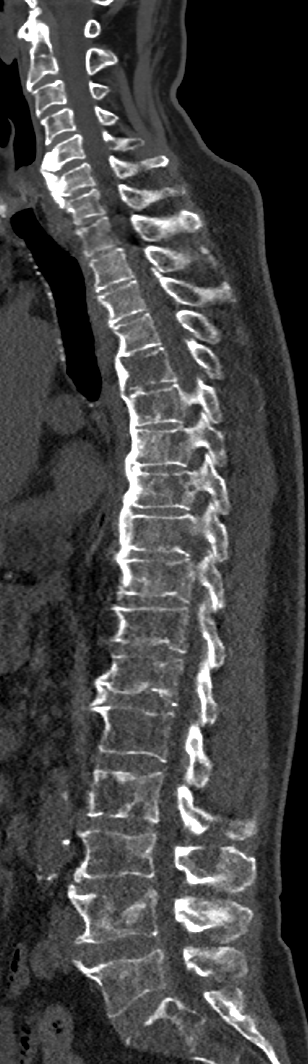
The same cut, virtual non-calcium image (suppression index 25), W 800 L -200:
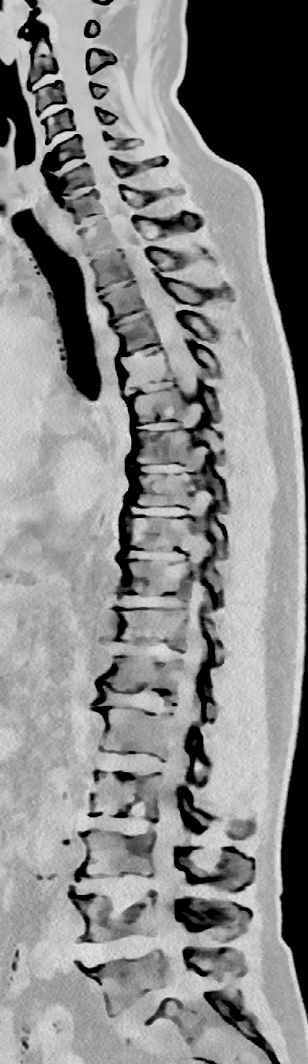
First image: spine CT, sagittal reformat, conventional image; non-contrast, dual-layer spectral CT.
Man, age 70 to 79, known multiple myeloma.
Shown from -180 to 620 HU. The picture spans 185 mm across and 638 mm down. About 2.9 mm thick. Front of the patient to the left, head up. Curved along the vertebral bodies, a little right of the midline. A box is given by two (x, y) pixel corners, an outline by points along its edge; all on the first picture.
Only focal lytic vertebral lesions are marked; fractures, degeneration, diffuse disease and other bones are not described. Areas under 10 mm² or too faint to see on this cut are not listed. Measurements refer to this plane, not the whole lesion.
Vertebrae in view: C1 to L5.
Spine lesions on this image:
14 x 8 mm focal lytic lesion, at (35, 41)-(49, 62).
4 x 3 mm focal lytic lesion, at (48, 118)-(53, 124).
5 x 4 mm focal lytic lesion, at (60, 153)-(67, 159).
10 x 4 mm focal lytic lesion, at (90, 198)-(99, 212).
4 x 3 mm focal lytic lesion, at (89, 227)-(94, 232).
6 x 3 mm focal lytic lesion, at (146, 328)-(152, 336).
28 x 18 mm focal lytic lesion, outline (157, 354) (163, 355) (163, 364) (165, 367) (158, 382) (160, 383) (157, 383) (153, 379) (148, 380) (145, 384) (127, 385) (130, 373) (126, 369) (124, 361) (135, 356) (147, 358).
15 x 11 mm focal lytic lesion, at (135, 394)-(154, 417).
7 x 5 mm focal lytic lesion, at (164, 407)-(173, 416).
10 x 8 mm focal lytic lesion, at (171, 432)-(186, 445).
6 x 4 mm focal lytic lesion, at (153, 485)-(160, 493).
18 x 9 mm focal lytic lesion, in 2 parts (size of the first), (165, 475)-(184, 502) and (182, 474)-(189, 481).
16 x 9 mm focal lytic lesion, at (133, 518)-(147, 542).
13 x 7 mm focal lytic lesion, at (180, 530)-(191, 550).
5 x 3 mm focal lytic lesion, at (136, 584)-(142, 591).
10 x 8 mm focal lytic lesion, at (165, 565)-(181, 578).
7 x 5 mm focal lytic lesion, at (111, 739)-(121, 746).
27 x 22 mm focal lytic lesion, in 2 parts (size of the first), outline (109, 774) (113, 776) (119, 785) (135, 787) (135, 791) (132, 794) (134, 797) (132, 801) (126, 802) (114, 813) (96, 809) (97, 795) (94, 788) (99, 784) (99, 781) (106, 778) and (132, 802)-(144, 816).
22 x 15 mm focal lytic lesion, at (88, 849)-(120, 873).
14 x 8 mm focal lytic lesion, at (89, 899)-(103, 920).
10 x 6 mm focal lytic lesion, at (111, 906)-(124, 918).
15 x 8 mm focal lytic lesion, at (140, 907)-(153, 931).
12 x 9 mm focal lytic lesion, in 2 parts (size of the first), (102, 977)-(120, 995) and (126, 986)-(134, 994).